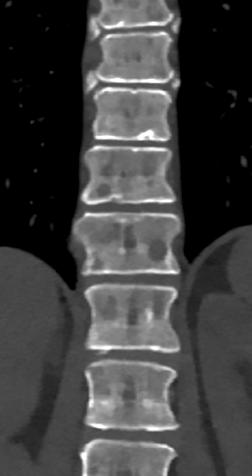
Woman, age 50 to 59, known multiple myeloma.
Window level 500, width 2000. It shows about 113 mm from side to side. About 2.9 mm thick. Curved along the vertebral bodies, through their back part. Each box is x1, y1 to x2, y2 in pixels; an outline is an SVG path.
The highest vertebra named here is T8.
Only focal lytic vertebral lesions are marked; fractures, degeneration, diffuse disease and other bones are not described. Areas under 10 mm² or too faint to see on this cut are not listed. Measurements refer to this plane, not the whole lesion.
Coronal CT reformat of the spine, virtual monoenergetic reconstruction at 40 keV; unenhanced low-dose dual-energy scan.
Vertebrae in view: T8 to L3.
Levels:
T8: x1=98 y1=0 x2=173 y2=27; T9: x1=98 y1=31 x2=173 y2=82; T10: x1=93 y1=87 x2=170 y2=140; T11: x1=82 y1=146 x2=175 y2=203; T12: x1=74 y1=213 x2=181 y2=273; L1: x1=85 y1=285 x2=179 y2=351; L2: x1=85 y1=359 x2=179 y2=430; L3: x1=80 y1=439 x2=175 y2=475
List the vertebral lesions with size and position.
[{"label": "lytic lesion", "size": "6 mm", "location": "x1=97 y1=184 x2=110 y2=196"},
{"label": "lytic lesion", "size": "7 mm", "location": "x1=100 y1=164 x2=112 y2=175"},
{"label": "lytic lesion", "size": "6 mm", "location": "x1=92 y1=261 x2=103 y2=268"},
{"label": "lytic lesion", "size": "10 mm", "location": "x1=148 y1=240 x2=166 y2=260"}]